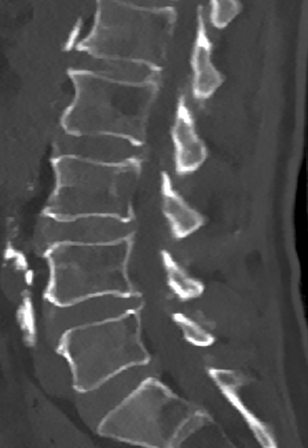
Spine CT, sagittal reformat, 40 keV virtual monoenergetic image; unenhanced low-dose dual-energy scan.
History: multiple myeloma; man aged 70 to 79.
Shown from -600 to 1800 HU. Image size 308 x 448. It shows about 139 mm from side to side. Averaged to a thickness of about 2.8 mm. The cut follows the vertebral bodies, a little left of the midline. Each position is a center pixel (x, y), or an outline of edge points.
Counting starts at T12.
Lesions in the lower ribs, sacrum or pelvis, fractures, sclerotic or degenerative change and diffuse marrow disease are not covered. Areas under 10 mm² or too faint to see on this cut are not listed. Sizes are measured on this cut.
The image shows T12 to L5.
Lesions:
13 mm lytic lesion, at center (124, 106). Lytic lesion, 14 mm, at center (126, 187).
Total: two lytic lesions.